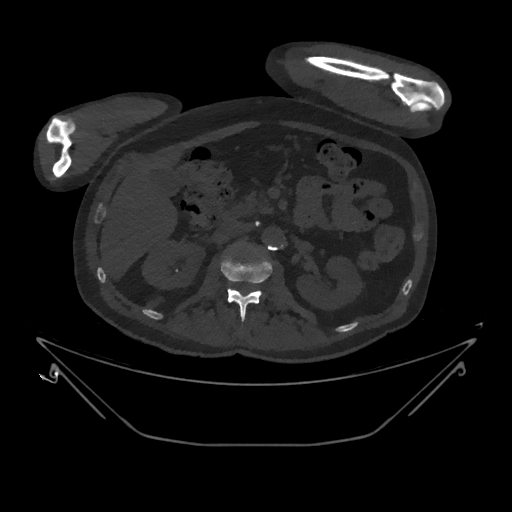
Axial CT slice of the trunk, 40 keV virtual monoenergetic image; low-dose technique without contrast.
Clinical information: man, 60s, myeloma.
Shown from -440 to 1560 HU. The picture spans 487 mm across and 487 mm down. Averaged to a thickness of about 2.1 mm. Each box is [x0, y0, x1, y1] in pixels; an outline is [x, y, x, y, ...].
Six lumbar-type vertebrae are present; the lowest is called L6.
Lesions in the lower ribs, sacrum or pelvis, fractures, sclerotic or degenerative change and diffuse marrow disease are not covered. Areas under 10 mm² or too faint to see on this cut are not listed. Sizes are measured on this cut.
Lumbar spine.
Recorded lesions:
No lytic lesion is recorded on this cut.